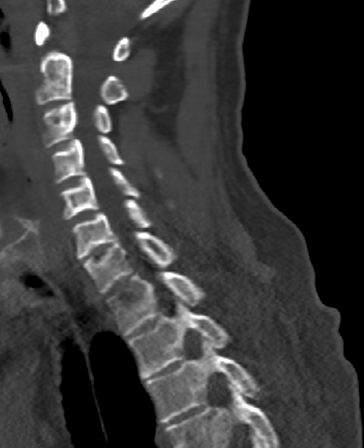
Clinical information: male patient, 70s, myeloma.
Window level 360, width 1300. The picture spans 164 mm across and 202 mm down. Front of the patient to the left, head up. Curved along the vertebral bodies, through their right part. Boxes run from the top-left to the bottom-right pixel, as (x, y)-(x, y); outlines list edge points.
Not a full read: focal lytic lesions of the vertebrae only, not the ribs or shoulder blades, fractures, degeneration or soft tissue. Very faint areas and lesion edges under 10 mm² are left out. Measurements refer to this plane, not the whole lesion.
Sagittal reconstruction of a spine CT, conventional reconstruction; low-dose, no contrast.
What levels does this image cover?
Levels shown: C1 to T4.
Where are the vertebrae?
C1: (34, 22)-(131, 61); C2: (36, 53)-(126, 103); C3: (43, 102)-(111, 145); C4: (51, 136)-(122, 183); C5: (60, 168)-(139, 218); C6: (73, 200)-(148, 258); C7: (84, 232)-(172, 292); T1: (108, 272)-(204, 335); T2: (128, 303)-(228, 377); T3: (146, 343)-(256, 421); T4: (165, 386)-(278, 447)
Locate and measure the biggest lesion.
- Osteolytic lesion, 7 mm, at (119, 292)-(133, 304).